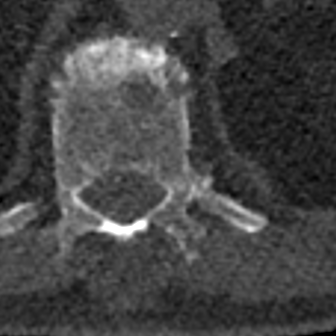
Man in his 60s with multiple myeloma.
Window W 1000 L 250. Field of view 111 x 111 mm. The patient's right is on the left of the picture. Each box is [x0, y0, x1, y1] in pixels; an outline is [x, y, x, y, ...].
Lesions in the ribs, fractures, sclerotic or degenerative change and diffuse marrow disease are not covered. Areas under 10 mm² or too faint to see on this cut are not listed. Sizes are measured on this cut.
Axial CT slice, enlarged on the vertebra, conventional reconstruction; unenhanced low-dose dual-energy scan.
Thoracic spine.
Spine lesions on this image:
- Osteolytic lesion, 16 x 12 mm, seen as 2 separate areas, of which the first was measured, [122, 79, 164, 122] and [169, 81, 188, 95]; attenuation near 40 HU.